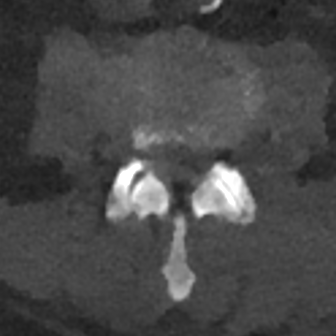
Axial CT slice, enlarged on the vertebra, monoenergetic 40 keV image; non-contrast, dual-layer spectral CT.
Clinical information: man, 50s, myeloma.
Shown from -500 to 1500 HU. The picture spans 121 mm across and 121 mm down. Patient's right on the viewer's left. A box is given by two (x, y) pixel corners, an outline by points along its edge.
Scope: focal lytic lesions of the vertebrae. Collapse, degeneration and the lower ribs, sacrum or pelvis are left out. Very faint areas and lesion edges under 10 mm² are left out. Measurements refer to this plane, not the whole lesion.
Lumbar spine.
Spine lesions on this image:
No lytic lesion is recorded on this cut.